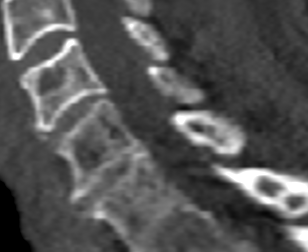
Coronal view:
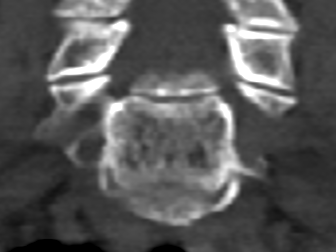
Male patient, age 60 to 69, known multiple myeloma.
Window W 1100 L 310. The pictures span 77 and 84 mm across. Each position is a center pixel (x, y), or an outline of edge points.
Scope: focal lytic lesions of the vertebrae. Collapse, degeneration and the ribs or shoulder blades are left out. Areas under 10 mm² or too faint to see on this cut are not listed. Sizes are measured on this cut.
Sagittal and coronal CT close-ups of one vertebra, standard (polyenergetic) image; low-dose, no contrast.
Region: cervical and thoracic spine.
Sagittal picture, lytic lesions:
Lytic lesion, 8 mm, at center (51, 78). Lytic lesion, 8 mm, at center (90, 154).
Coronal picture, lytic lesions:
Lytic lesion, 6 mm, at center (196, 156).
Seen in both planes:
Sagittal center (90, 154) matches coronal center (196, 156); AP 8 mm, transverse 4 mm, craniocaudal 7 mm.